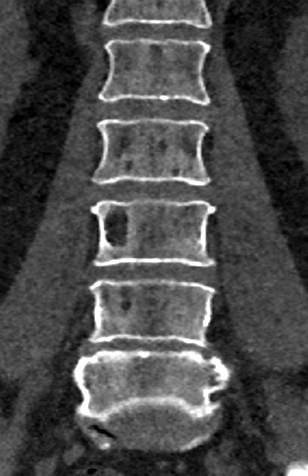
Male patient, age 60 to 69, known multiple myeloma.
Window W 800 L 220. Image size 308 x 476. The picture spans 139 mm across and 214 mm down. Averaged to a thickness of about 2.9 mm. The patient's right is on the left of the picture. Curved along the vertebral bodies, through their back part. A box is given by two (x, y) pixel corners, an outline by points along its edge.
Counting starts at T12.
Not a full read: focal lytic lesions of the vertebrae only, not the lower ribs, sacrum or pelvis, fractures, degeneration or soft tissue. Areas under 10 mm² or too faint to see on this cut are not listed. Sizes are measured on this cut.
Spine CT, coronal reformat, standard (polyenergetic) image; non-contrast, dual-layer spectral CT.
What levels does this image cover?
The image shows T12 to L5.
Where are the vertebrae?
T12: (103, 0)-(211, 27); L1: (98, 38)-(209, 105); L2: (92, 118)-(209, 184); L3: (91, 200)-(213, 265); L4: (88, 280)-(213, 345); L5: (73, 351)-(228, 420)
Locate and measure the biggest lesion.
Focal osteolytic lesion, 16 mm, at (106, 210)-(126, 245).
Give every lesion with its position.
- Focal osteolytic lesion, 6 mm, at (151, 45)-(161, 56).
- Focal osteolytic lesion, 16 mm, at (106, 210)-(126, 245).
- Focal osteolytic lesion, 8 mm, at (180, 206)-(195, 216).
- Focal osteolytic lesion, 12 mm, seen as 2 separate areas, of which the first was measured, (120, 287)-(131, 313) and (100, 287)-(108, 300).
- Focal osteolytic lesion, 6 mm, at (145, 298)-(157, 305).